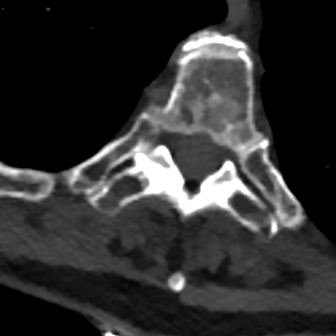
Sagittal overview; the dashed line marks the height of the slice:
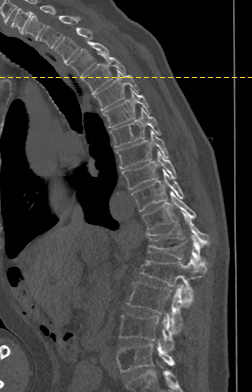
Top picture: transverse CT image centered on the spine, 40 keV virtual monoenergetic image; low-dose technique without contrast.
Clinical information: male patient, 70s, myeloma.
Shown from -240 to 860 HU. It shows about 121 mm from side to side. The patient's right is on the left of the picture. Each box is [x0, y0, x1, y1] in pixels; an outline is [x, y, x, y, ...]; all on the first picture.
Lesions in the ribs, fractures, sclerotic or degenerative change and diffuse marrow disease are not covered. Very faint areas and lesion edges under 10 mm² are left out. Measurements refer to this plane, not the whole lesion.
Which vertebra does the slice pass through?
The slice cuts parts of T3, T4 and T5.
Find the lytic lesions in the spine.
- 1.6 x 1.0 cm lytic lesion, in 2 parts (size of the first), [206, 59, 246, 93] and [180, 108, 192, 123].